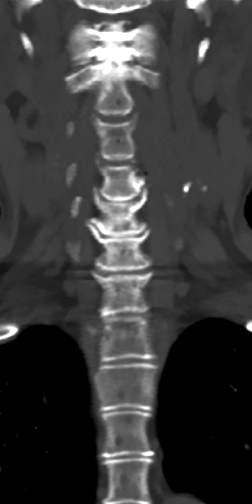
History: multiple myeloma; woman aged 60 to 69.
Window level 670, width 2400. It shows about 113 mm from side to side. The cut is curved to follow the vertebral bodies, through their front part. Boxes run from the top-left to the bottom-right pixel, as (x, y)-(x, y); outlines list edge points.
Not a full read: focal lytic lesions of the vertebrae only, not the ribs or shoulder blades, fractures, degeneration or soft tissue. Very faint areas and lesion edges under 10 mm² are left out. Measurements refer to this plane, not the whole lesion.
Spine CT, coronal reformat, monoenergetic 40 keV image; low-dose technique without contrast.
The image shows C1 to T4.
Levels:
C1: (72, 21)-(152, 64)
C2: (66, 51)-(159, 114)
C3: (68, 119)-(134, 159)
C4: (66, 165)-(144, 200)
C5: (70, 194)-(146, 235)
C6: (68, 226)-(180, 270)
C7: (95, 272)-(150, 315)
T1: (99, 316)-(154, 360)
T2: (95, 363)-(154, 410)
T3: (101, 411)-(152, 456)
T4: (102, 458)-(152, 503)
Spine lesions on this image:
Osteolytic lesion, 5 x 3 mm, at (116, 436)-(122, 445).
Total: one osteolytic lesion.